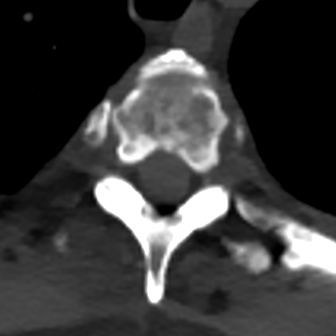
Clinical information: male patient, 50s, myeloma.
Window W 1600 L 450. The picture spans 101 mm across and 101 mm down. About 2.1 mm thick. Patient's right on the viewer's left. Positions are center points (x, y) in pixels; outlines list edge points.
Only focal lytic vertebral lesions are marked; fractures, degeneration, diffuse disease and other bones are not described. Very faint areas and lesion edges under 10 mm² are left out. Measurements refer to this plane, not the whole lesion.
Axial CT slice, enlarged on the vertebra, monoenergetic 40 keV image; unenhanced low-dose dual-energy scan.
The slice lies in the thoracic spine.
Levels in the slice: T2, T3 and T4.
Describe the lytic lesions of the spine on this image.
Lytic lesion, 12 by 8 mm, seen as 2 separate areas, of which the first was measured, outline (197, 96) (207, 98) (206, 133) (202, 132) (199, 124) (180, 126) (181, 122) (195, 120) (189, 105) (193, 97) and center (146, 123).
Total: one lytic lesion.